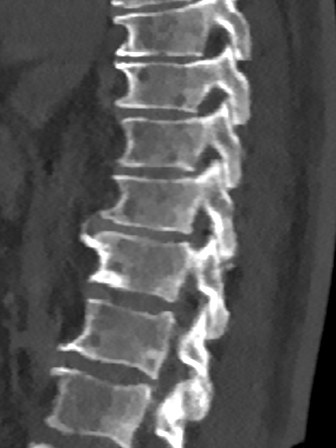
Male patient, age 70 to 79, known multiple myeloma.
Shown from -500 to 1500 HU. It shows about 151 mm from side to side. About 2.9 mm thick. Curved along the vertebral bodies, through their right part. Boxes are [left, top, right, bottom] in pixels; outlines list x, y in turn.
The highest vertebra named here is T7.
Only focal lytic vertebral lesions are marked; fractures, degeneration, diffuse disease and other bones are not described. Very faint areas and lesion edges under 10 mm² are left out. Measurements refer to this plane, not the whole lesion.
Sagittal reconstruction of a spine CT, monoenergetic 40 keV image; low-dose, no contrast.
The image shows T7 to L2.
Lesions:
1.4 x 0.6 cm lytic lesion, at [139, 17, 151, 47]. 0.6 x 0.5 cm lytic lesion, at [137, 69, 149, 79]. Lytic lesion, 0.5 x 0.4 cm, at [175, 95, 184, 106].
In all, three lytic lesions on this image. The largest measures 1.4 x 0.6 cm.